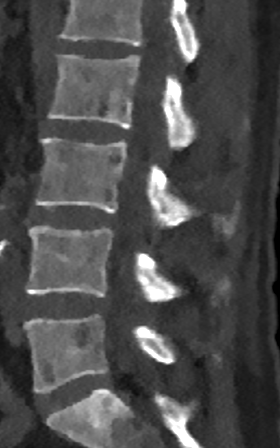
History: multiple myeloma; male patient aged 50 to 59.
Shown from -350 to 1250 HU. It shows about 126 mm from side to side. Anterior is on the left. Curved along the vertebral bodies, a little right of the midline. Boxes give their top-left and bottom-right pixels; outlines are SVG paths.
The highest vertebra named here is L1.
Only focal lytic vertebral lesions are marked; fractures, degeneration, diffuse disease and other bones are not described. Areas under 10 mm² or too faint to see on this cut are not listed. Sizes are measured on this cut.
Sagittal CT reformat of the spine, 40 keV virtual monoenergetic image; low-dose, no contrast.
Vertebrae in view: L1 to L5.
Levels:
L1: x1=60 y1=0 x2=197 y2=60
L2: x1=49 y1=55 x2=194 y2=150
L3: x1=36 y1=138 x2=232 y2=226
L4: x1=27 y1=227 x2=228 y2=302
L5: x1=23 y1=314 x2=172 y2=391
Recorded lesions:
[{"label": "focal lytic lesion", "size": "6 x 3 mm", "location": "x1=108 y1=156 x2=120 y2=163"},
{"label": "focal lytic lesion", "size": "9 x 5 mm", "location": "x1=42 y1=364 x2=54 y2=382"},
{"label": "focal lytic lesion", "size": "11 x 9 mm", "location": "x1=72 y1=323 x2=91 y2=347"}]